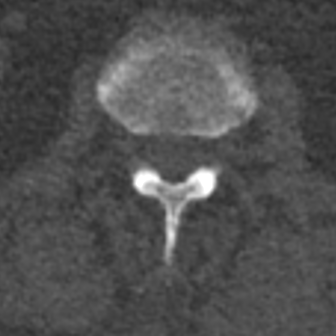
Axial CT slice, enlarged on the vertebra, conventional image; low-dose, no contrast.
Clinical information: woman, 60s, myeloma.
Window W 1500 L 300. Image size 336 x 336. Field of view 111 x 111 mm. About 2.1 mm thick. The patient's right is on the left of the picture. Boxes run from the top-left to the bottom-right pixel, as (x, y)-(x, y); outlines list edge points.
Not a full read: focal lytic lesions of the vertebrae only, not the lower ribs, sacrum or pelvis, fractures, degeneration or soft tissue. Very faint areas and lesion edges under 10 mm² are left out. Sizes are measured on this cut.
Region: lumbar spine.
Vertebra: (98, 38)-(257, 261).
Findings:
No focal lytic lesion is marked on this image.